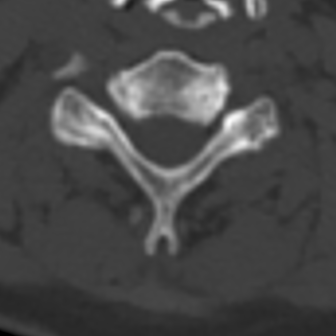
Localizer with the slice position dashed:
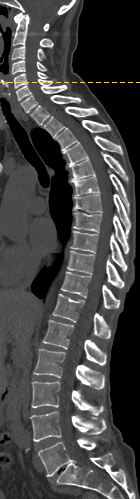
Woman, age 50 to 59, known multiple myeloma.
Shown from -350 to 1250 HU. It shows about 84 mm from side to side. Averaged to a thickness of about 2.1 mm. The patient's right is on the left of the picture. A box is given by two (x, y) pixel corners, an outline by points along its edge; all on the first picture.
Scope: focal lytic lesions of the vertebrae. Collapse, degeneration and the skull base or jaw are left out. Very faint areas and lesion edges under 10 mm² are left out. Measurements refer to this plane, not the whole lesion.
Top picture: spine CT, axial close-up, monoenergetic 80 keV image; low-dose, no contrast.
The slice cuts parts of C5 and C6.
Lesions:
No lytic lesion is recorded on this cut.